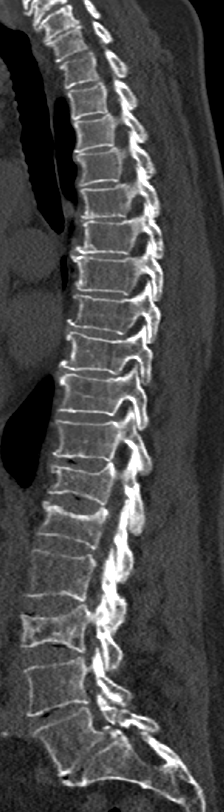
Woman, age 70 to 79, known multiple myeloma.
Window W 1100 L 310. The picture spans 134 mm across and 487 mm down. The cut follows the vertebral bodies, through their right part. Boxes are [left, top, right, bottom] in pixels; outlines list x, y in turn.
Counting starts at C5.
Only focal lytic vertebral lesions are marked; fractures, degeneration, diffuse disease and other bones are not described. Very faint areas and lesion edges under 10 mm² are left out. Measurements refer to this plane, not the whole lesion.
Spine CT, sagittal reformat, conventional reconstruction; low-dose technique without contrast.
Levels shown: C5 to L5.
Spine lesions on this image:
14 x 9 mm osteolytic lesion, at [91, 225, 106, 248]. 12 x 5 mm osteolytic lesion, at [87, 263, 95, 282]. 9 x 5 mm osteolytic lesion, at [116, 303, 128, 312]. 7 x 4 mm osteolytic lesion, at [107, 344, 113, 354]. 8 x 4 mm osteolytic lesion, at [84, 381, 90, 393]. 11 x 6 mm osteolytic lesion, at [35, 627, 51, 639].
Total: six osteolytic lesions. Largest: 14 x 9 mm.